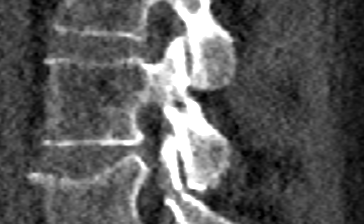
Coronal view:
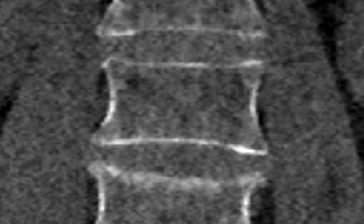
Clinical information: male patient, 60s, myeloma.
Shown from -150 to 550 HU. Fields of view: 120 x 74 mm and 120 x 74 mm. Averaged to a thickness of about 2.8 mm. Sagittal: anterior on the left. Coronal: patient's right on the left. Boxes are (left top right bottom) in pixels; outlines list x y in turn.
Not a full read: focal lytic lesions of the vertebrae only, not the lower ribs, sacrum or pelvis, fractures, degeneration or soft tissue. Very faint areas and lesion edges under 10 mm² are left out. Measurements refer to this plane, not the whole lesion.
Spine CT, one level in sagittal and coronal reformats, standard (polyenergetic) image; low-dose technique without contrast.
The pictures show the lumbar spine.
The pictures are centered on L3. Also in view: L2 and L4.
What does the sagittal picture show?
Focal osteolytic lesion, partly visible, outline (111 0 116 0 115 2 119 4 130 5 125 10 127 16 124 24 116 25 118 30 108 30 102 26 101 19 93 18 93 15 106 14 115 2). Focal osteolytic lesion, 1.6 x 1.0 cm, outline (99 73 115 75 109 84 117 93 114 100 109 100 105 106 101 106 99 102 99 108 96 111 100 116 93 117 89 110 85 110 85 107 92 105 86 105 85 102 93 100 98 95 90 81).
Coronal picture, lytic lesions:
Focal osteolytic lesion, partly visible, at (219 0 235 10). Focal osteolytic lesion, 1.5 x 0.7 cm, at (119 72 140 116). Focal osteolytic lesion, 1.1 x 0.7 cm, at (228 79 249 109). Focal osteolytic lesion, partly visible, at (156 215 186 223).
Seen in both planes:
The lesion at (85 73 117 117) (sagittal) is the one at (119 72 140 116) (coronal): 11 mm front to back, 7 mm side to side, 15 mm tall.